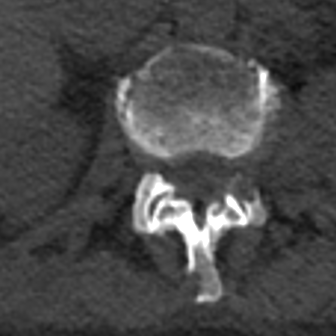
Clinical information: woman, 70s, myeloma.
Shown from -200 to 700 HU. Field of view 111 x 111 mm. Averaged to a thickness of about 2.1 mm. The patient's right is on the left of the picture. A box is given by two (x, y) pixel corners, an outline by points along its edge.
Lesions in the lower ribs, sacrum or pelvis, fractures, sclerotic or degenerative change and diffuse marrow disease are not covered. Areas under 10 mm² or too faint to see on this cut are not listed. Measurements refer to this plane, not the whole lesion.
Axial CT slice, enlarged on the vertebra, conventional reconstruction; non-contrast, dual-layer spectral CT.
Lumbar spine.
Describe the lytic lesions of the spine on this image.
- 5 by 3 mm lytic lesion, at (192, 275)-(200, 290).